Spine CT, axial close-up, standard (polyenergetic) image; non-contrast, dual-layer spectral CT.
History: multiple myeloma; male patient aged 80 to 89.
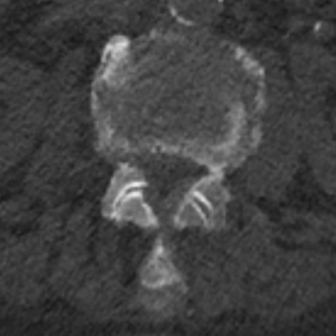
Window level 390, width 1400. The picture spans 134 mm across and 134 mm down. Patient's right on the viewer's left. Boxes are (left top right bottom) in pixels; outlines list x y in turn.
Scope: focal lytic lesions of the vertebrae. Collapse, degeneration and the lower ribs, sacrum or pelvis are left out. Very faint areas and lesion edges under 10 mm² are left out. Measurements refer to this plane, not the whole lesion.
Region: lumbar spine.
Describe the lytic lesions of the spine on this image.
No focal lytic lesion is marked on this image.